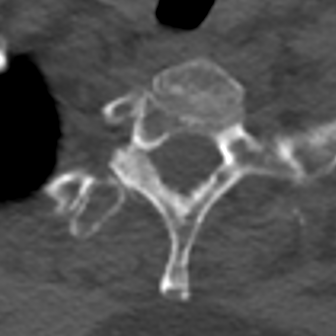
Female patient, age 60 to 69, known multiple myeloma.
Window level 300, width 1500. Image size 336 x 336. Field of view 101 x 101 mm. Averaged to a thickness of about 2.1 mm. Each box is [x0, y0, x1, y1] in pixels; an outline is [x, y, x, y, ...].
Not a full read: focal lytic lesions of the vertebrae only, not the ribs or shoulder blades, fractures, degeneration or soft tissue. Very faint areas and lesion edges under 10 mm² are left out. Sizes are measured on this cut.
Spine CT, axial close-up, standard (polyenergetic) image; non-contrast, dual-layer spectral CT.
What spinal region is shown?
Cervical and thoracic spine.
Levels in the slice: C7, T1 and T2.
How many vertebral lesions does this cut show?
No lytic lesion is recorded on this cut.